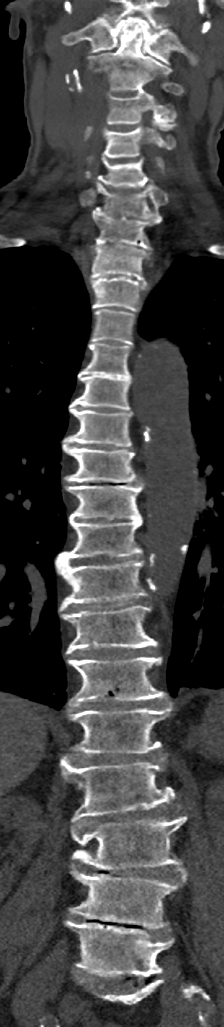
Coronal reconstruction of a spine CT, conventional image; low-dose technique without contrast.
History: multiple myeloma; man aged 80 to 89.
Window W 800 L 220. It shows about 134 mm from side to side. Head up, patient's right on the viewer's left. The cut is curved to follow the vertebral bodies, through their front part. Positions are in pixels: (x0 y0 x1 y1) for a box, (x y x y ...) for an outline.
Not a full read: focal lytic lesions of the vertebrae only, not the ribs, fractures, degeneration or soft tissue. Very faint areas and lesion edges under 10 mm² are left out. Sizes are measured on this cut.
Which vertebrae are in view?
Levels shown: C1 to L5.
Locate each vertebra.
C1: (62 17 197 64)
C2: (88 24 183 94)
C3: (106 91 175 124)
C4: (86 124 175 157)
C5: (98 157 163 187)
C6: (80 173 167 219)
C7: (93 208 160 248)
T1: (92 246 146 279)
T2: (92 278 141 310)
T3: (92 309 134 343)
T4: (81 344 130 378)
T5: (72 376 130 408)
T6: (64 410 131 446)
T7: (62 446 135 482)
T8: (67 486 141 519)
T9: (57 520 141 562)
T10: (56 562 145 608)
T11: (62 606 157 653)
T12: (68 657 165 704)
L1: (70 709 170 752)
L2: (62 762 174 819)
L3: (72 817 186 869)
L4: (70 870 185 928)
L5: (66 922 173 976)
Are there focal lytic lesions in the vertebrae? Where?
5 mm lytic lesion, at (93 62 100 68).
7 mm lytic lesion, at (113 283 121 290).
7 mm lytic lesion, at (108 577 118 587).
5 mm lytic lesion, at (110 616 118 620).